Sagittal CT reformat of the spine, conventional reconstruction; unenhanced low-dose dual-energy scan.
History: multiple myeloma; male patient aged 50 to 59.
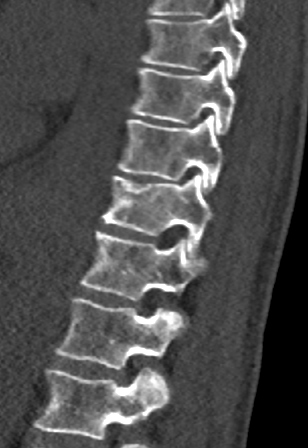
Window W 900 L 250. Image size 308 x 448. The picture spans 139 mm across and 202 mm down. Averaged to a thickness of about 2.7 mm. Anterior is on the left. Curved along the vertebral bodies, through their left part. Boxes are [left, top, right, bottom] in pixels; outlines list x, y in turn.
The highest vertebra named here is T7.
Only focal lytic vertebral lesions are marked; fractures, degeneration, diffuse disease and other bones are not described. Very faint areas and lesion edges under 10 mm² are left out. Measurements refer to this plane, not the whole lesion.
Levels shown: T7 to L2.
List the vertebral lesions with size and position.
| Finding | Size | Location |
|---|---|---|
| focal osteolytic lesion | 6 x 4 mm | [198, 52, 209, 61] |
| focal osteolytic lesion | 12 x 6 mm, attenuation near 80 HU | [155, 77, 180, 89] |
| focal osteolytic lesion | 7 x 3 mm | [169, 160, 178, 174] |
| focal osteolytic lesion | 6 x 4 mm | [128, 245, 137, 257] |
| focal osteolytic lesion | 5 x 4 mm | [104, 323, 112, 332] |